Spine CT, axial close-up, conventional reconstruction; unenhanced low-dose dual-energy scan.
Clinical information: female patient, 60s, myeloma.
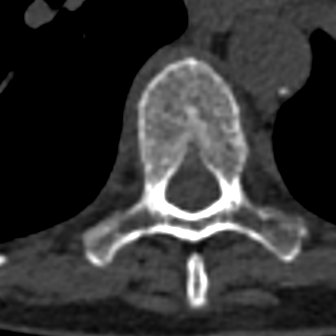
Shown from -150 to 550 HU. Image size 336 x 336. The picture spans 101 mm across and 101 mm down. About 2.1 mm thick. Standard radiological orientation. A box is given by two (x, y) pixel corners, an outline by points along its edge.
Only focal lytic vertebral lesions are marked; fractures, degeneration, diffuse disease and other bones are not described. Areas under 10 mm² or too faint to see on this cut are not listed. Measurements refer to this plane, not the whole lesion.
The slice lies in the thoracic spine.
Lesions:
No focal lytic lesion is marked on this image.